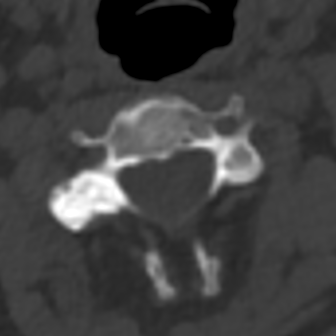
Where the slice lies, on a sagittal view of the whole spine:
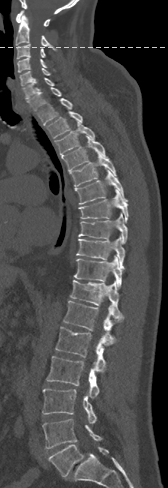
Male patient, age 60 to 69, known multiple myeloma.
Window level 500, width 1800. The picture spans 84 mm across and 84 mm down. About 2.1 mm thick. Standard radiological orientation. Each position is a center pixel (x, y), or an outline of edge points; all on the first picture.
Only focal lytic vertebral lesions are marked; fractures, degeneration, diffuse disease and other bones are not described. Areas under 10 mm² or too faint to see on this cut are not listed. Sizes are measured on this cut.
First image: axial CT of the spine, zoomed in, conventional image; non-contrast, dual-layer spectral CT.
The slice cuts parts of C2 and C3.
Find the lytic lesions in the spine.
No lytic lesion was outlined on this cut.